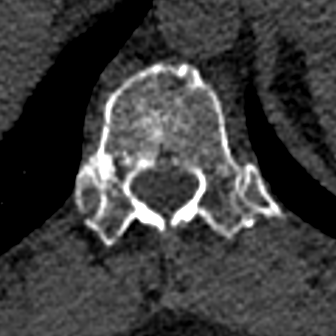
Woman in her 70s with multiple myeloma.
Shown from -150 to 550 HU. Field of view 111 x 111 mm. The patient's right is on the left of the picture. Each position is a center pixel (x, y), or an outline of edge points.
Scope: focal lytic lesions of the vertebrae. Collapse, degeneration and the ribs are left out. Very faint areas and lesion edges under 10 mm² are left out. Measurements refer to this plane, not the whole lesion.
Axial CT of the spine, zoomed in, conventional reconstruction; low-dose, no contrast.
The slice lies in the thoracic spine.
Findings:
[{"label": "focal osteolytic lesion", "size": "16 mm", "location": "center (220, 200)"}]